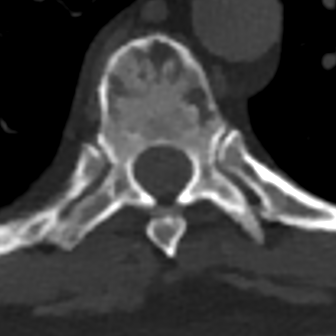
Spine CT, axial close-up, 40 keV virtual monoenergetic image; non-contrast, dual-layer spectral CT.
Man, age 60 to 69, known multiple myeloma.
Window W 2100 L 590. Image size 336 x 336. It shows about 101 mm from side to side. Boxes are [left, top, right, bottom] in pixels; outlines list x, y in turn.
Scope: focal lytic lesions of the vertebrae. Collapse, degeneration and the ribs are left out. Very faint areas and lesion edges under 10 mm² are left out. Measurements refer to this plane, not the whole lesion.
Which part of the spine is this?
Thoracic spine.
The slice cuts parts of T8 and T9.
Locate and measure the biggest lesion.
Focal lytic lesion, 15 mm, outline [154, 41, 165, 43, 175, 50, 182, 65, 177, 76, 174, 58, 168, 58, 158, 70, 148, 58, 137, 62, 134, 51, 137, 49, 149, 54].
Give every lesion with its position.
Focal lytic lesion, 12 mm, outline [110, 75, 115, 75, 123, 83, 126, 95, 118, 96, 114, 92, 110, 94, 109, 115, 108, 90, 113, 87, 108, 79].
Focal lytic lesion, 15 mm, outline [154, 41, 165, 43, 175, 50, 182, 65, 177, 76, 174, 58, 168, 58, 158, 70, 148, 58, 137, 62, 134, 51, 137, 49, 149, 54].
Focal lytic lesion, 12 mm, outline [191, 88, 199, 88, 204, 92, 205, 106, 214, 112, 212, 120, 201, 123, 199, 109, 183, 99, 183, 93].